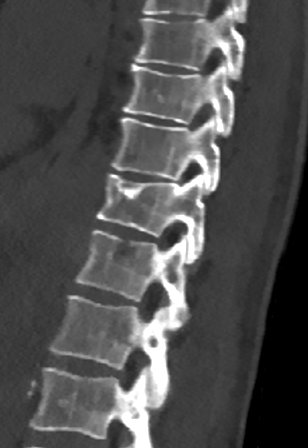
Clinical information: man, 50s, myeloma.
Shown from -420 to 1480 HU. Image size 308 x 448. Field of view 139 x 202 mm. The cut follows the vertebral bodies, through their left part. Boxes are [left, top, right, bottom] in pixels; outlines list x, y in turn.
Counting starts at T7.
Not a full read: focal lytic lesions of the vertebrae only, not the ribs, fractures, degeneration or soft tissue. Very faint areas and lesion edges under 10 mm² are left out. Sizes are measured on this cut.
Spine CT, sagittal reformat, virtual monoenergetic reconstruction at 40 keV; non-contrast, dual-layer spectral CT.
The image shows T7 to L2.
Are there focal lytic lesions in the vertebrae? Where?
13 by 6 mm focal osteolytic lesion, at [149, 29, 176, 43]. Focal osteolytic lesion, 6 by 4 mm, at [123, 153, 136, 162]. 10 by 6 mm focal osteolytic lesion, at [115, 242, 134, 258].
Summary: three focal osteolytic lesions. Largest: 13 by 6 mm.